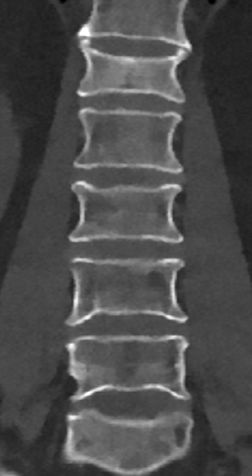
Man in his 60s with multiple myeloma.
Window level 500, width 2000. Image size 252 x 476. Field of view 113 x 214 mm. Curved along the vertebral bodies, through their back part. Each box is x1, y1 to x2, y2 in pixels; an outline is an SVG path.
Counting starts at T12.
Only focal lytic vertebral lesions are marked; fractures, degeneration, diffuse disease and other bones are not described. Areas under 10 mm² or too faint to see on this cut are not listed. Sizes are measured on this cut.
Coronal CT reformat of the spine, 40 keV virtual monoenergetic image; unenhanced low-dose dual-energy scan.
Vertebrae in view: T12 to L5.
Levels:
T12: x1=78 y1=0 x2=189 y2=46
L1: x1=78 y1=40 x2=186 y2=102
L2: x1=74 y1=109 x2=181 y2=171
L3: x1=69 y1=182 x2=182 y2=242
L4: x1=67 y1=258 x2=186 y2=324
L5: x1=67 y1=336 x2=189 y2=398
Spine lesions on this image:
Partly shown focal lytic lesion, at x1=97 y1=0 x2=111 y2=11.
11 x 6 mm focal lytic lesion, at x1=90 y1=124 x2=104 y2=147.
6 x 4 mm focal lytic lesion, at x1=152 y1=132 x2=165 y2=140.
14 x 8 mm focal lytic lesion, at x1=84 y1=202 x2=113 y2=220.
9 x 4 mm focal lytic lesion, at x1=157 y1=201 x2=165 y2=219.
10 x 7 mm focal lytic lesion, at x1=147 y1=271 x2=165 y2=286.